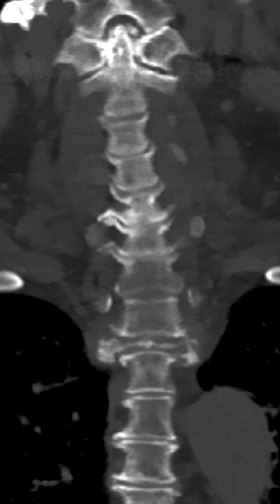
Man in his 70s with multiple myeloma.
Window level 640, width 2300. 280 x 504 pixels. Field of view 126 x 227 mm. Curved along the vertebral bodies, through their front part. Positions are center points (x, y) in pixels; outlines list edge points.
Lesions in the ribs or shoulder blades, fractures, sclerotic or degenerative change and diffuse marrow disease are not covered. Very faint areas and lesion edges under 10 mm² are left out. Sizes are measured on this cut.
Coronal reconstruction of a spine CT, monoenergetic 40 keV image; unenhanced low-dose dual-energy scan.
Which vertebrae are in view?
The image shows C1 to T6.
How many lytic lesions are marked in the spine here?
One focal lytic lesion.
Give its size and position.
- Focal lytic lesion, 6 mm, at center (128, 176).